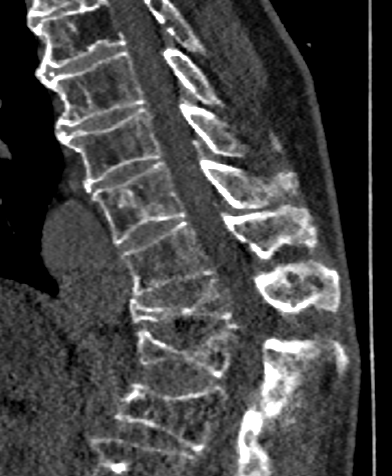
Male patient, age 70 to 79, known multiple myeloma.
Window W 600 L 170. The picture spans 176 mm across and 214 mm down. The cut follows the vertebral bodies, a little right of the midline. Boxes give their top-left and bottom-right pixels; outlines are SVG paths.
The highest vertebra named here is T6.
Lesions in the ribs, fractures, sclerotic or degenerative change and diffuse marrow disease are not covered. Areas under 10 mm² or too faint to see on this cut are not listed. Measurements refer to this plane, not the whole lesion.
Sagittal CT reformat of the spine, conventional image; low-dose technique without contrast.
The image shows T6 to L3.
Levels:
T6: x1=30 y1=0 x2=77 y2=15
T7: x1=31 y1=0 x2=202 y2=69
T8: x1=37 y1=48 x2=220 y2=125
T9: x1=56 y1=103 x2=244 y2=188
T10: x1=91 y1=159 x2=296 y2=242
T11: x1=121 y1=206 x2=316 y2=294
T12: x1=130 y1=261 x2=340 y2=321
L1: x1=139 y1=324 x2=346 y2=416
L2: x1=115 y1=384 x2=269 y2=475
L3: x1=91 y1=438 x2=192 y2=475
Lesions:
Osteolytic lesion, 24 x 17 mm, seen as 2 separate areas, of which the first was measured, outline M102 6L109 9L111 24L118 39L116 41L98 39L87 44L85 50H77L69 36L76 29V22L72 17L95 11Z and x1=52 y1=48 x2=68 y2=59. 13 x 8 mm osteolytic lesion, at x1=67 y1=79 x2=86 y2=105. 6 x 4 mm osteolytic lesion, at x1=108 y1=76 x2=116 y2=87. Osteolytic lesion, 16 x 12 mm, at x1=85 y1=138 x2=118 y2=168. Osteolytic lesion, 12 x 9 mm, seen as 2 separate areas, of which the first was measured, x1=111 y1=210 x2=137 y2=230 and x1=132 y1=185 x2=143 y2=197. 10 x 6 mm osteolytic lesion, at x1=209 y1=347 x2=230 y2=360. Osteolytic lesion, 18 x 8 mm, outline M146 396L153 402L161 400L166 408L162 409L159 406L151 404L140 415L128 413V405L143 399Z. Osteolytic lesion, 11 x 7 mm, at x1=184 y1=421 x2=203 y2=440. Partly visible osteolytic lesion, at x1=134 y1=458 x2=164 y2=475.
In all, nine osteolytic lesions on this image.